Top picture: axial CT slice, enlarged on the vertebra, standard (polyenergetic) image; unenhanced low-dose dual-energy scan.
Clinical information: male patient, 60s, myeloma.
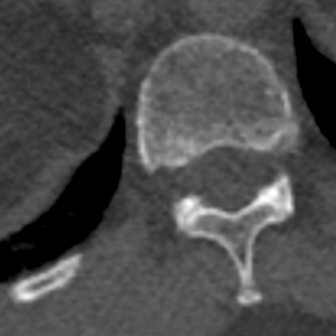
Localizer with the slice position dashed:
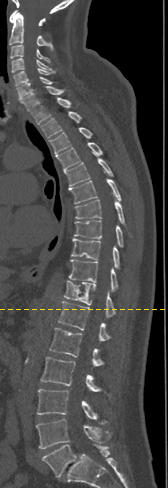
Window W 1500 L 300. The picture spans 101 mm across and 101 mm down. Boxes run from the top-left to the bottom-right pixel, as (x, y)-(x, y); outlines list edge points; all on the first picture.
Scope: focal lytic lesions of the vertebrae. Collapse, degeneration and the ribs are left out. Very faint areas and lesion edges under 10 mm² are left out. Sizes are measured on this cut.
The slice cuts parts of T11 and T12.
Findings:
No lytic lesion is recorded on this cut.